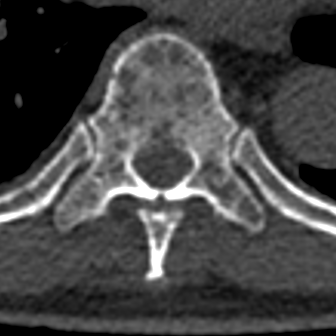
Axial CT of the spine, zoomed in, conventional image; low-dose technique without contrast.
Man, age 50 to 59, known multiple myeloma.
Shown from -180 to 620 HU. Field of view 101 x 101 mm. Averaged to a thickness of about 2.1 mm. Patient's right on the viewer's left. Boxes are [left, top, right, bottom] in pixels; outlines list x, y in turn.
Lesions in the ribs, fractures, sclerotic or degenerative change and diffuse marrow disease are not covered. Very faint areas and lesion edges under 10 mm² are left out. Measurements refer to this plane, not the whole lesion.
Region: thoracic spine.
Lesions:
| Label | Size on this cut | Position |
|---|---|---|
| osteolytic lesion | 7 by 5 mm | [112, 68, 135, 87] |
| osteolytic lesion | 7 by 6 mm | outline [149, 44, 160, 50, 160, 59, 153, 66, 140, 60, 140, 50] |
| osteolytic lesion | 7 by 6 mm | outline [166, 120, 169, 121, 169, 134, 172, 139, 170, 144, 164, 144, 152, 136, 152, 131] |